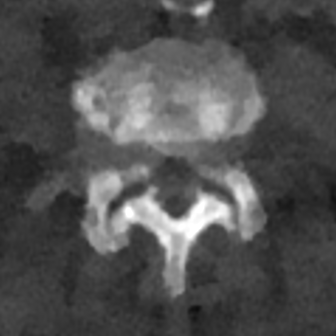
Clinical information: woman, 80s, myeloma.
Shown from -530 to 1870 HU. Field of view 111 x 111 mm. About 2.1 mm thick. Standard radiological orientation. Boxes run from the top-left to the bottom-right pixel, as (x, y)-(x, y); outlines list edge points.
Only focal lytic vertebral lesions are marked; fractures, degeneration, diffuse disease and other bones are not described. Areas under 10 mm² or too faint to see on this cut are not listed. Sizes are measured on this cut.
Axial CT of the spine, zoomed in, monoenergetic 40 keV image; low-dose technique without contrast.
The slice lies in the lumbar spine.
Vertebra: (72, 38)-(266, 296).
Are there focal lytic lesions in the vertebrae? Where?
No focal lytic lesion is marked on this image.